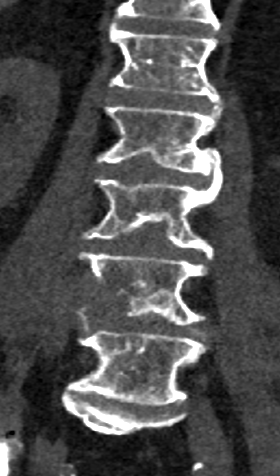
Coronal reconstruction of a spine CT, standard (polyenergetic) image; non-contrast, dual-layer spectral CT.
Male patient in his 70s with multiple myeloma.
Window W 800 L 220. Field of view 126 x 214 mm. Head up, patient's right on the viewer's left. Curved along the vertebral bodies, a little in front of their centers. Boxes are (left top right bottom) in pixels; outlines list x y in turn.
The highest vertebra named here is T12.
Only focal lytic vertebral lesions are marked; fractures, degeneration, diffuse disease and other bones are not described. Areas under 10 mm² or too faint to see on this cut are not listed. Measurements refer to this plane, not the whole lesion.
Levels shown: T12 to L5.
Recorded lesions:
- 12 by 10 mm osteolytic lesion, at (116 196 139 220).
- 24 by 16 mm osteolytic lesion, in 2 parts (size of the first), outline (109 260 116 262 124 272 130 270 133 273 133 280 130 284 140 296 129 298 128 310 109 309 101 290 101 285 105 281 103 271) and (151 264 176 289).